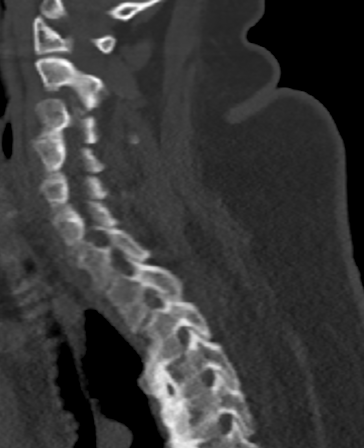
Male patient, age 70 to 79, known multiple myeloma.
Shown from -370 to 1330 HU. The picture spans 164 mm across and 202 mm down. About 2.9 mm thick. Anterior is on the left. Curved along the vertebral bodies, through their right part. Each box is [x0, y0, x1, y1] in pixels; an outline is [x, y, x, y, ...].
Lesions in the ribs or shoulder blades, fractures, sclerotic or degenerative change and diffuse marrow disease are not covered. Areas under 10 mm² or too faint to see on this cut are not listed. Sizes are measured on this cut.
Sagittal CT reformat of the spine, conventional reconstruction; unenhanced low-dose dual-energy scan.
Levels shown: C1 to T5.
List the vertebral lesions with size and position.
No lytic lesion is recorded on this cut.